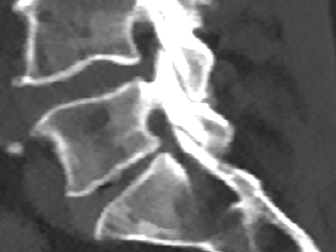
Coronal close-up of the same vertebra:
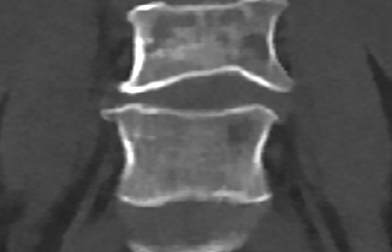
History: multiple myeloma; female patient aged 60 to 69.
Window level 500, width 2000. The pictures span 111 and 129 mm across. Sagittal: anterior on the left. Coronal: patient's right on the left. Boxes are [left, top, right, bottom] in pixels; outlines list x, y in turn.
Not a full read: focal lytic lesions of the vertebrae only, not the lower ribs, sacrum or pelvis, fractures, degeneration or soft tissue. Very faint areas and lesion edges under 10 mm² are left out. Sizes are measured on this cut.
Sagittal and coronal CT close-ups of one vertebra, virtual monoenergetic reconstruction at 40 keV; low-dose technique without contrast.
The pictures show the lumbar spine.
The pictures are centered on L5. Neighbors in view: L3 and L4.
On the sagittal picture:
- Focal lytic lesion, 10 by 4 mm, at [36, 46, 49, 74].
- Focal lytic lesion, 5 by 3 mm, seen as 2 separate areas, of which the first was measured, [39, 11, 52, 21] and [54, 22, 66, 32].
- Focal lytic lesion, 12 by 8 mm, at [83, 107, 109, 144].
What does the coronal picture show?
Focal lytic lesion, 11 by 7 mm, at [240, 33, 268, 59].
Focal lytic lesion, 10 by 7 mm, at [228, 119, 251, 145].
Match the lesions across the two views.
Sagittal [83, 107, 109, 144] matches coronal [228, 119, 251, 145]; AP 9 mm, transverse 8 mm, craniocaudal 12 mm.